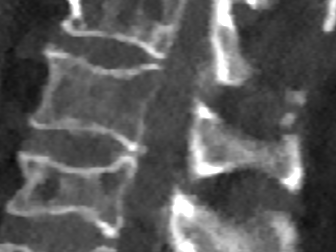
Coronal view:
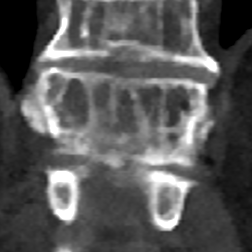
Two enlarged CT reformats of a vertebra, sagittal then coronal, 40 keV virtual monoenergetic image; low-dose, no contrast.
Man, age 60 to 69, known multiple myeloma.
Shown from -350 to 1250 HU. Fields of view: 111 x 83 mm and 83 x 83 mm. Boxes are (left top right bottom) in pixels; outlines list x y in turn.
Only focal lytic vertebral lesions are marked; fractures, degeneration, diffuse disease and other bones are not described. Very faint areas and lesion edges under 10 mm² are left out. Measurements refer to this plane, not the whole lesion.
The pictures show the thoracic and lumbar spine.
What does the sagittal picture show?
[{"label": "lytic lesion", "size": "partly visible", "location": "seen as 2 separate areas, (117 0 163 27) and (81 0 104 28)"},
{"label": "lytic lesion", "size": "12 by 5 mm", "location": "(52 80 68 114)"},
{"label": "lytic lesion", "size": "15 by 8 mm", "location": "(120 73 153 105)"},
{"label": "lytic lesion", "size": "12 by 8 mm", "location": "(34 168 59 204)"},
{"label": "lytic lesion", "size": "10 by 7 mm", "location": "(99 171 124 194)"}]
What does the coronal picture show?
[{"label": "lytic lesion", "size": "partly visible", "location": "seen as 3 separate areas, (163 0 189 52), (68 0 85 46) and (89 4 103 48)"},
{"label": "lytic lesion", "size": "5 by 3 mm", "location": "(137 33 150 43)"},
{"label": "lytic lesion", "size": "8 by 4 mm", "location": "(48 75 59 98)"},
{"label": "lytic lesion", "size": "16 by 11 mm", "location": "(54 78 88 126)"},
{"label": "lytic lesion", "size": "8 by 5 mm", "location": "(95 82 109 105)"},
{"label": "lytic lesion", "size": "6 by 4 mm", "location": "(119 90 132 104)"},
{"label": "lytic lesion", "size": "14 by 8 mm", "location": "seen as 2 separate areas, of which the first was measured, (166 86 189 126) and (137 87 162 121)"}]
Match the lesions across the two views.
Sagittal (120 73 153 105) matches coronal (95 82 109 105); AP 11 mm, transverse 5 mm, craniocaudal 11 mm.